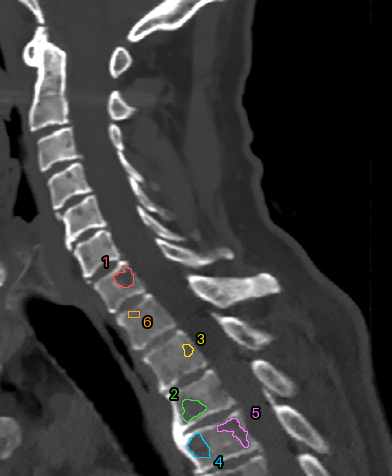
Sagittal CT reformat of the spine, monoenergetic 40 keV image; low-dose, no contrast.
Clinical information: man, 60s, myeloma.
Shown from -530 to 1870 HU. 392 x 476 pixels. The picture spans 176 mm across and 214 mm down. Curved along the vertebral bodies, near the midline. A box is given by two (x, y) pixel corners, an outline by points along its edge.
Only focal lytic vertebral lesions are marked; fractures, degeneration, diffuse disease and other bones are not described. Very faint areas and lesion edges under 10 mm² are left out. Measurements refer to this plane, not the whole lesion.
The image shows C1 to T5.
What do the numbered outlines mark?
1. Focal osteolytic lesion, 9 x 8 mm, at (114, 268)-(132, 286).
2. Focal osteolytic lesion, 11 x 9 mm, outline (185, 400) (197, 401) (205, 408) (186, 420) (183, 417) (185, 412) (183, 402).
3. Focal osteolytic lesion, 5 x 4 mm, at (183, 345)-(192, 355).
4. Focal osteolytic lesion, 12 x 8 mm, outline (196, 434) (199, 434) (208, 448) (209, 456) (196, 456) (194, 455) (194, 452) (189, 449) (188, 444).
5. Focal osteolytic lesion, 16 x 8 mm, outline (232, 419) (235, 419) (238, 426) (246, 432) (246, 446) (233, 434) (233, 430) (218, 430) (218, 426) (223, 425).
6. Focal osteolytic lesion, 5 x 2 mm, at (129, 312)-(138, 316).